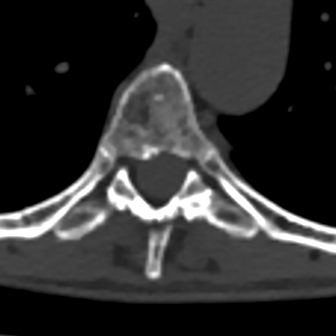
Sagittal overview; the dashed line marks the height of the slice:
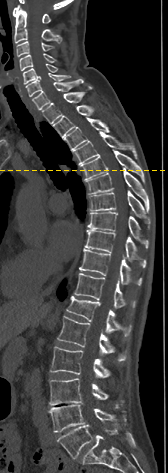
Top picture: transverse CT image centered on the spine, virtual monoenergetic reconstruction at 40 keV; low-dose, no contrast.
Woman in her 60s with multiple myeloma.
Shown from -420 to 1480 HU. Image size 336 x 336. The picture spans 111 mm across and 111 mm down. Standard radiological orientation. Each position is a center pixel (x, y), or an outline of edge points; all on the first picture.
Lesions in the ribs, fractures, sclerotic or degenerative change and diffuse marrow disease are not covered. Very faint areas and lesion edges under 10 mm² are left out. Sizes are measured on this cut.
Levels in the slice: T5 and T6.
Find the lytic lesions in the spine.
[{"label": "osteolytic lesion", "size": "12 x 9 mm", "location": "center (135, 109)"}]